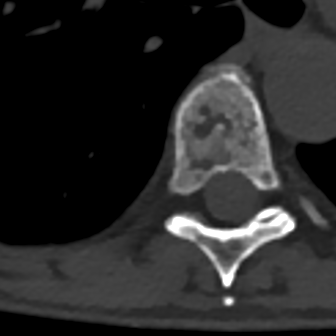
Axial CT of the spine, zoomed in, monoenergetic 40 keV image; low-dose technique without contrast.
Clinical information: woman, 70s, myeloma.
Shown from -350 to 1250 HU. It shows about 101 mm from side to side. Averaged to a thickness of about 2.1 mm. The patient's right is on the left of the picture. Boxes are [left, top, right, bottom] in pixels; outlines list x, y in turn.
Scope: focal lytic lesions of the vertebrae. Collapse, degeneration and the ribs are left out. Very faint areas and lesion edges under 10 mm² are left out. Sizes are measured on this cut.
Region: thoracic spine.
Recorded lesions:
| Finding | Size | Location |
|---|---|---|
| focal osteolytic lesion | 13 x 6 mm | outline [218, 146, 223, 146, 229, 152, 229, 161, 217, 162, 206, 170, 191, 168, 193, 160, 209, 157] |
| focal osteolytic lesion | 12 x 10 mm | outline [201, 105, 207, 105, 213, 116, 223, 113, 229, 119, 232, 128, 226, 133, 223, 123, 215, 123, 203, 138, 197, 137, 195, 125, 206, 119, 200, 112] |